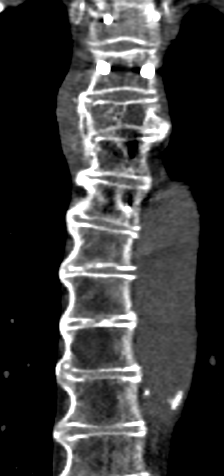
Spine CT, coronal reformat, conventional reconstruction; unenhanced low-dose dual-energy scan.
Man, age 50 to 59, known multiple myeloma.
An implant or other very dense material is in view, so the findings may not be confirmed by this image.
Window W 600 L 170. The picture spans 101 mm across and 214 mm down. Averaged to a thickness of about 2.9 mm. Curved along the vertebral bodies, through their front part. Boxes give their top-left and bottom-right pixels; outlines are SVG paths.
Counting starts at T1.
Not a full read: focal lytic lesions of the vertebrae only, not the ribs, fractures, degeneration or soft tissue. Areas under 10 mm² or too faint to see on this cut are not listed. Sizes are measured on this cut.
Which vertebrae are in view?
Levels shown: T1 to T10.
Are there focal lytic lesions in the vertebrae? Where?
- 12 by 10 mm focal osteolytic lesion, outline M129 104L142 105L144 116L142 122L138 125L126 123L123 121V117L119 116L126 112V107Z; mean about 0 HU.
- 22 by 14 mm focal osteolytic lesion, outline M84 278L91 279L100 284H107L105 294L119 305L113 314L109 312L107 314L93 312L80 307L76 302V286Z; mean about 0 HU.
- 23 by 18 mm focal osteolytic lesion, outline M96 327H105L109 331L118 332V337L112 343V350L118 356V360L101 362L97 367L81 366L71 345L80 330Z; mean about -20 HU.
- 20 by 18 mm focal osteolytic lesion, outline M101 379H106L109 384H117L120 388L114 393L118 400L116 402V412L113 416L106 417L98 422L95 420V415L91 408L78 399V397L84 390Z; mean about -20 HU.
- 14 by 8 mm focal osteolytic lesion, in 2 parts (size of the first), outline M100 439L103 442L100 450L93 451L86 457L74 452V449L79 442L83 441L87 445H92L94 441Z and x1=89 y1=458 x2=103 y2=471; mean about 0 HU.